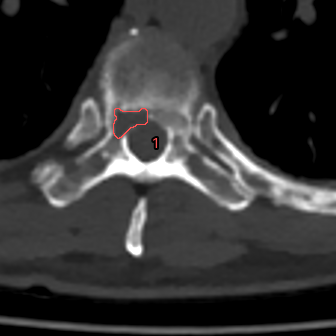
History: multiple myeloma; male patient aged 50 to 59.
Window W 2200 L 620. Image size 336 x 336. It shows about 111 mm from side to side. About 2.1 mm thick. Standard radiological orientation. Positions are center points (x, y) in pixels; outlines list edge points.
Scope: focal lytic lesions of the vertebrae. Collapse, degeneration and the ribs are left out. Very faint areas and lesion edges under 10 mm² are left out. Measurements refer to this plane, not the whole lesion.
Axial CT of the spine, zoomed in, 40 keV virtual monoenergetic image; low-dose, no contrast.
The slice lies in the thoracic spine.
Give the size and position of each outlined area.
1. Lytic lesion, 13 by 9 mm, at center (130, 123).